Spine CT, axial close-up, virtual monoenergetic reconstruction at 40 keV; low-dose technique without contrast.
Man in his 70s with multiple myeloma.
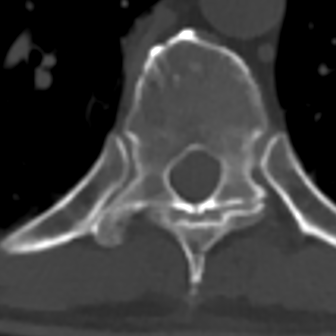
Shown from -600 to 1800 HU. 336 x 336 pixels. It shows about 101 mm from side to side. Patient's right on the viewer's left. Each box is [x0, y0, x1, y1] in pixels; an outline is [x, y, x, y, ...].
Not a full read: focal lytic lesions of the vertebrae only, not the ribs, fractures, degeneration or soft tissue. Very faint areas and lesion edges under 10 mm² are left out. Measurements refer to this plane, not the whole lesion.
The slice lies in the thoracic spine.
Levels in the slice: T9 and T10.
Findings:
- 16 x 8 mm focal lytic lesion, outline [177, 46, 200, 47, 213, 59, 209, 64, 202, 64, 191, 58, 185, 66, 184, 73, 174, 71, 168, 79, 167, 71, 161, 64, 166, 64, 167, 54].